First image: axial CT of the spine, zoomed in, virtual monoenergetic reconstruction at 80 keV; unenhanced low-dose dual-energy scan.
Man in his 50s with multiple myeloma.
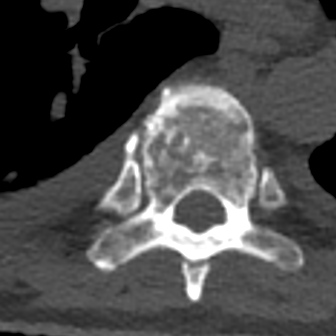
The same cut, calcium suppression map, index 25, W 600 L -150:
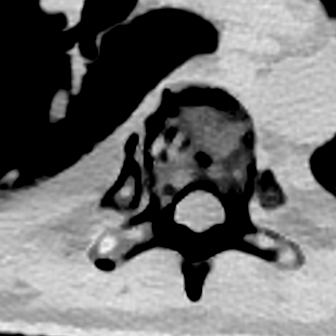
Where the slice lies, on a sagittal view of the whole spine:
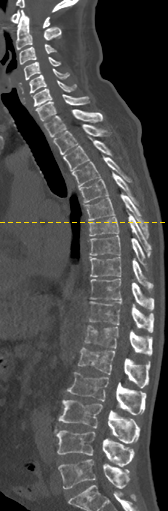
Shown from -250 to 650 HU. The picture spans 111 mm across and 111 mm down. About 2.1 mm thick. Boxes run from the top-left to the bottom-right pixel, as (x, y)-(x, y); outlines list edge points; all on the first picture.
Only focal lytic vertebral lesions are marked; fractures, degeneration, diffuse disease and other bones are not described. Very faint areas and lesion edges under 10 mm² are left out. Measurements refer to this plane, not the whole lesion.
Levels in the slice: T6 and T7.
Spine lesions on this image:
| Label | Size on this cut | Position |
|---|---|---|
| lytic lesion | 1.5 x 1.0 cm | outline (160, 132) (163, 133) (163, 141) (168, 146) (180, 133) (182, 135) (180, 145) (175, 150) (189, 153) (192, 161) (186, 163) (182, 160) (171, 160) (165, 149) (162, 149) (157, 159) (154, 160) (150, 153) (150, 145) (158, 139) |
| lytic lesion | 1.3 x 0.8 cm | outline (176, 170) (183, 170) (189, 179) (182, 186) (165, 183) (160, 189) (160, 195) (171, 196) (172, 201) (162, 203) (161, 196) (156, 194) (154, 187) (158, 185) (159, 179) (171, 178) |
| lytic lesion | 0.6 x 0.5 cm | (207, 161)-(221, 177) |